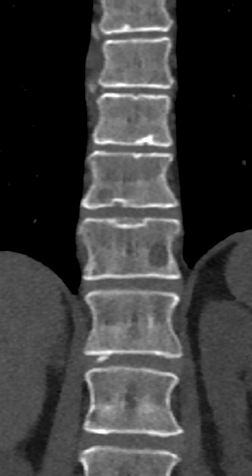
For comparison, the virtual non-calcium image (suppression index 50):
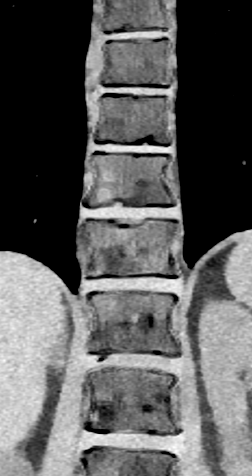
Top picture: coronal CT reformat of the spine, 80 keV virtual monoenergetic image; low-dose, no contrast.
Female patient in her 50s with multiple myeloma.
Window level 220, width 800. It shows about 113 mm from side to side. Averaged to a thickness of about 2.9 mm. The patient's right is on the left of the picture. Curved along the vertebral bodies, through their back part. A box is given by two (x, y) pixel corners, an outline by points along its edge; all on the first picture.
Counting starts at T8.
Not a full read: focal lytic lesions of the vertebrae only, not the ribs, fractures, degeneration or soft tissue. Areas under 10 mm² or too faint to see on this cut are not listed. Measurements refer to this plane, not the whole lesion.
Vertebrae in view: T8 to L3.
Vertebrae:
T8: (99, 0)-(172, 33); T9: (99, 37)-(174, 88); T10: (93, 93)-(172, 146); T11: (82, 151)-(178, 208); T12: (77, 218)-(180, 279); L1: (84, 291)-(183, 357); L2: (84, 367)-(182, 435); L3: (79, 446)-(178, 475)
Findings:
7 x 5 mm focal osteolytic lesion, at (97, 189)-(111, 200).
5 x 3 mm focal osteolytic lesion, at (104, 172)-(113, 180).
12 x 8 mm focal osteolytic lesion, at (149, 242)-(167, 265).
4 x 3 mm focal osteolytic lesion, at (90, 413)-(98, 420).